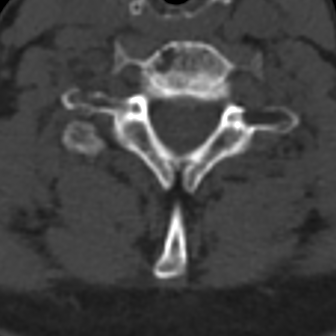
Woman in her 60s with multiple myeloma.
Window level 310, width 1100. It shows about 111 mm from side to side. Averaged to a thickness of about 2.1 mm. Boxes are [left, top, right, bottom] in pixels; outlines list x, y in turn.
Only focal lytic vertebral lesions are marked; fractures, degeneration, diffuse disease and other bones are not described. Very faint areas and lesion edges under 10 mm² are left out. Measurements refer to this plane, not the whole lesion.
Spine CT, axial close-up, conventional image; low-dose, no contrast.
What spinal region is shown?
Cervical and thoracic spine.
The slice cuts parts of C6, C7 and T1.
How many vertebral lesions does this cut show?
One lytic lesion.
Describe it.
- Lytic lesion, 9 mm, at [156, 47, 177, 70].